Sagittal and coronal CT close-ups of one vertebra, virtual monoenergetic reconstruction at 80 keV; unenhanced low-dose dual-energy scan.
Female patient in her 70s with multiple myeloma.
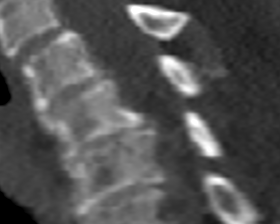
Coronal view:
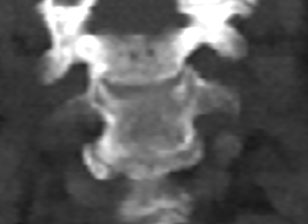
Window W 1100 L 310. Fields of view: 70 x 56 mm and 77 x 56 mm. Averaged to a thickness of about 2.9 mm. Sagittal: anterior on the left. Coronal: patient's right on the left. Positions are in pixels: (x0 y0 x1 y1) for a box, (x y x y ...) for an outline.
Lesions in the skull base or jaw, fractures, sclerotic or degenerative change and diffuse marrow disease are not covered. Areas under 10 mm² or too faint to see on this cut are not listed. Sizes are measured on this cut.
Cervical spine.
Centered on C5. Also in view: C3, C4, C6 and C7.
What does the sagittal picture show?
6 x 5 mm osteolytic lesion, at (73 113 95 135). Osteolytic lesion, 5 x 4 mm, at (97 167 111 184).
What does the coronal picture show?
Osteolytic lesion, 10 x 6 mm, at (130 114 168 137).
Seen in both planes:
The lesion at (73 113 95 135) (sagittal) is the one at (130 114 168 137) (coronal): 6 mm front to back, 10 mm side to side, 6 mm tall.